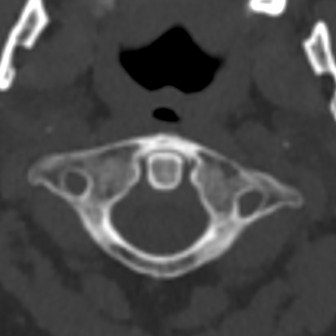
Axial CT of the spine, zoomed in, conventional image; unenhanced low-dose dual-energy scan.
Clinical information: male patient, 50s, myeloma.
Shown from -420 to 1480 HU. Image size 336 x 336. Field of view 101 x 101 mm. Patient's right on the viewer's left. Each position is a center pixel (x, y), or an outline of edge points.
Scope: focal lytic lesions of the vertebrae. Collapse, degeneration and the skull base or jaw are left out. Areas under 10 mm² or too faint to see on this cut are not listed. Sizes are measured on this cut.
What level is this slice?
The slice cuts parts of C1 and C2.
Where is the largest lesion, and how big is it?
No focal lytic lesion is marked on this image.